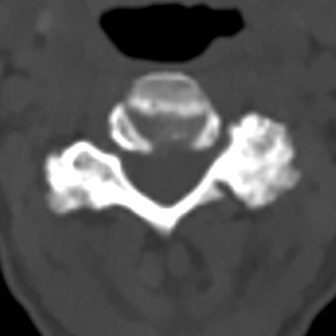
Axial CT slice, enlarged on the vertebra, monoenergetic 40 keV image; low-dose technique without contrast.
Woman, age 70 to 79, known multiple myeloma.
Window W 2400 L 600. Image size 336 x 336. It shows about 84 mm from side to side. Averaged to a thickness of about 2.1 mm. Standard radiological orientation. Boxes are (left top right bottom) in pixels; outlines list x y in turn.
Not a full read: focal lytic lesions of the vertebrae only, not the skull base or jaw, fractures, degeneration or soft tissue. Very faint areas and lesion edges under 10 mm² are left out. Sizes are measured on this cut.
The slice lies in the cervical spine.
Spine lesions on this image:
No focal lytic lesion is marked on this image.